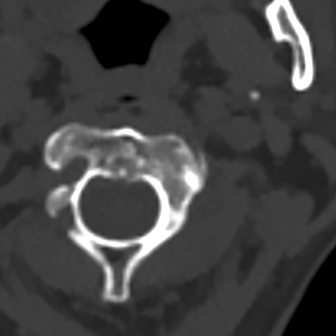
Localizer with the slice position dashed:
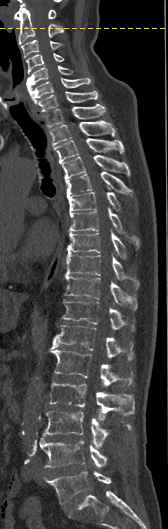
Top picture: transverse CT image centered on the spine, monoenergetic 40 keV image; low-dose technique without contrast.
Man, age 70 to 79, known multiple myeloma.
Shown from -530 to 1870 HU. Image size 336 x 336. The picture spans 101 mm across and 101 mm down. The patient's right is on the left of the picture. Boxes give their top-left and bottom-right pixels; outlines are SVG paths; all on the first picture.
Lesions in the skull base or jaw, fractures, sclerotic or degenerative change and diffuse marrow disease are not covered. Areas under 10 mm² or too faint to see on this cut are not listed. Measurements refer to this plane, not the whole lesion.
The slice passes through C2.
Recorded lesions:
| Finding | Size | Location |
|---|---|---|
| lytic lesion | 5 mm | x1=61 y1=208 x2=70 y2=223 |
| lytic lesion | 8 mm | x1=91 y1=139 x2=115 y2=147 |